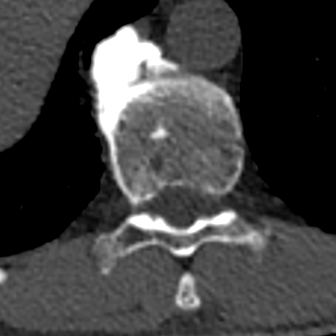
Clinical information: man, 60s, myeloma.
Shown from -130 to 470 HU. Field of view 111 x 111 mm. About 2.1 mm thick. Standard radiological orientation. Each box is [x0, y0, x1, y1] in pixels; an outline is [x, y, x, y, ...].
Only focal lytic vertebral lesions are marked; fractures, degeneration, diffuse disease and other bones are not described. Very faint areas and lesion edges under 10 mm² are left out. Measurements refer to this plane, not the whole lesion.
Transverse CT image centered on the spine, virtual monoenergetic reconstruction at 120 keV; low-dose, no contrast.
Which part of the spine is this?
Region: thoracic spine.
The vertebra's cross-section is at [90, 29, 264, 270].
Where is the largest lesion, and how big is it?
6 x 5 mm osteolytic lesion, at [149, 153, 163, 172].